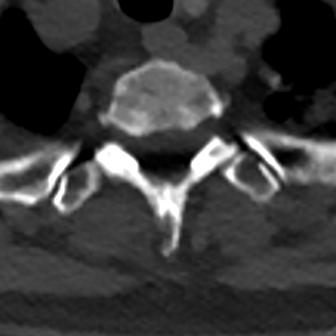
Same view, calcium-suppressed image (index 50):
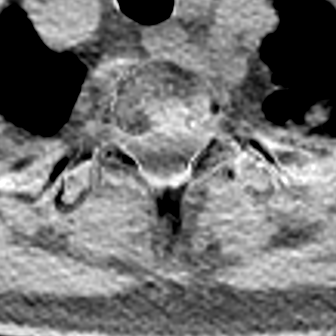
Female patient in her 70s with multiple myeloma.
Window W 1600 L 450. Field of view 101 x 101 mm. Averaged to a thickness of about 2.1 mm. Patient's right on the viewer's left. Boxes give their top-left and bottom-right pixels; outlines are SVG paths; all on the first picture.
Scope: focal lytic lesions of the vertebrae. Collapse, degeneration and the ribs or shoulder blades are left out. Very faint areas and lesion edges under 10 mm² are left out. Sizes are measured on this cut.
First image: axial CT slice, enlarged on the vertebra, monoenergetic 40 keV image; low-dose, no contrast.
Thoracic spine.
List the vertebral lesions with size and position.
No focal lytic lesion is marked on this image.